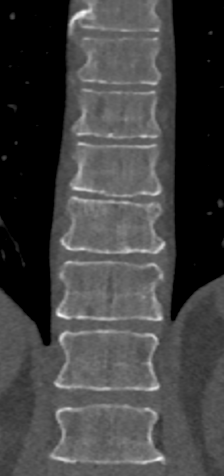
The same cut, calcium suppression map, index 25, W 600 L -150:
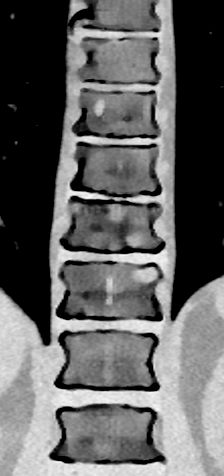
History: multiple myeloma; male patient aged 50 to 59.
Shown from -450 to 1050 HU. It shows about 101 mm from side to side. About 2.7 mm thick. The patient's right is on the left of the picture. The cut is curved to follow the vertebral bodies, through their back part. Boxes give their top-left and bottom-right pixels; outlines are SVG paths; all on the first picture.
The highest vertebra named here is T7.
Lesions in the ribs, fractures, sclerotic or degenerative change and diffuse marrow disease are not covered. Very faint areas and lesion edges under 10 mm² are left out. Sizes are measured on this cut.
First image: coronal CT reformat of the spine, conventional reconstruction; low-dose, no contrast.
The image shows T7 to L2.
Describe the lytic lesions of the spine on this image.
8 x 4 mm osteolytic lesion, at x1=95 y1=100 x2=103 y2=115. Osteolytic lesion, 5 x 3 mm, at x1=143 y1=97 x2=150 y2=106. 4 x 3 mm osteolytic lesion, at x1=85 y1=308 x2=93 y2=314. Osteolytic lesion, 7 x 3 mm, at x1=106 y1=277 x2=112 y2=292. Osteolytic lesion, 10 x 6 mm, at x1=135 y1=268 x2=156 y2=281. 7 x 4 mm osteolytic lesion, at x1=134 y1=349 x2=148 y2=357. 8 x 6 mm osteolytic lesion, at x1=66 y1=424 x2=79 y2=439.
Summary: seven osteolytic lesions. Largest: 10 x 6 mm.